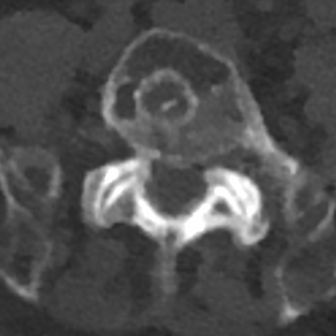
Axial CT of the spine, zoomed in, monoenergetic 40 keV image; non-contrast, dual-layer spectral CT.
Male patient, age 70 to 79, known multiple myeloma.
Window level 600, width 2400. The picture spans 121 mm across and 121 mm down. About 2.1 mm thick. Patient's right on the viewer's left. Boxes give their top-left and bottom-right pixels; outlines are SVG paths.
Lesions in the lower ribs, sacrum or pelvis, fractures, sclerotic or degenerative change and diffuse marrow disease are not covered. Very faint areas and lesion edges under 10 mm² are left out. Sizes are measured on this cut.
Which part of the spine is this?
The slice lies in the lumbar spine.
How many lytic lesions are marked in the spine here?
One osteolytic lesion.
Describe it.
Osteolytic lesion, 44 x 25 mm, outline M154 37L178 39L225 64L229 72L223 81L212 84L206 92H198L171 66L156 67L141 76L132 91L135 114L124 119L117 115L115 106L117 91L133 80L126 63L136 47Z.